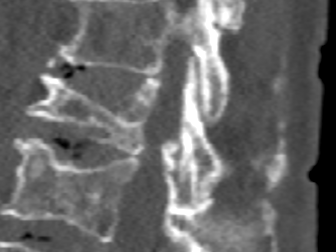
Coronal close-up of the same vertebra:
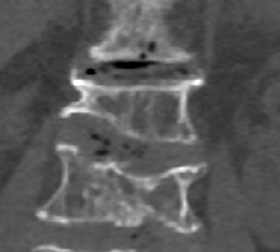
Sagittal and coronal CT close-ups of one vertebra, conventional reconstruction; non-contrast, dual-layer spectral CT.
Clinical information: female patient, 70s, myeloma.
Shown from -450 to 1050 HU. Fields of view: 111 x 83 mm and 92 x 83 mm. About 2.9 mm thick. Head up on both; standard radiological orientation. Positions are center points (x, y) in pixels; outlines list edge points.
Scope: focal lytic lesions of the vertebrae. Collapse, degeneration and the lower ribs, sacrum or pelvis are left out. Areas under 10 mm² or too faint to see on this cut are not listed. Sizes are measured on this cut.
Thoracic and lumbar spine.
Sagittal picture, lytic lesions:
15 x 7 mm focal osteolytic lesion, at center (99, 32).
5 x 3 mm focal osteolytic lesion, at center (123, 49).
8 x 5 mm focal osteolytic lesion, at center (75, 108).
14 x 8 mm focal osteolytic lesion, outline (36, 180) (50, 180) (54, 183) (46, 191) (46, 195) (54, 199) (54, 203) (63, 209) (61, 214) (49, 210) (49, 201) (42, 199) (29, 188) (29, 185).
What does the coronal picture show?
10 x 6 mm focal osteolytic lesion, at center (111, 104).
14 x 7 mm focal osteolytic lesion, in 2 parts (size of the first), center (165, 114) and center (139, 115).
18 x 7 mm focal osteolytic lesion, at center (76, 188).
13 x 9 mm focal osteolytic lesion, in 2 parts (size of the first), center (161, 196) and center (127, 187).
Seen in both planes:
The lesion at center (75, 108) (sagittal) is the one at center (111, 104) (coronal).